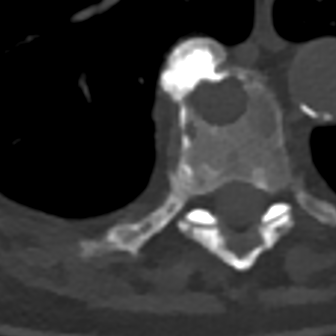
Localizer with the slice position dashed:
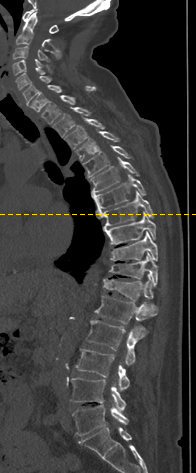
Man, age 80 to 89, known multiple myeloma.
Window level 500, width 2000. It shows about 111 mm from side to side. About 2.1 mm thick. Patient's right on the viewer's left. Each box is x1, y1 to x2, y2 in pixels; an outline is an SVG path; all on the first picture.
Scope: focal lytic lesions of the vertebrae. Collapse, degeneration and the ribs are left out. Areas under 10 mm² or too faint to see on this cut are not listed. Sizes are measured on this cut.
First image: transverse CT image centered on the spine, virtual monoenergetic reconstruction at 40 keV; low-dose technique without contrast.
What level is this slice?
The slice cuts parts of T8 and T9.
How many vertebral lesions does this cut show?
Two osteolytic lesions.
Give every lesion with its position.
- Osteolytic lesion, 21 by 16 mm, outline M231 76L242 82L249 99L245 111L234 122L221 126L211 124L185 104V98L198 85L204 82H221Z.
- Osteolytic lesion, 5 by 4 mm, at x1=185 y1=122 x2=196 y2=137.